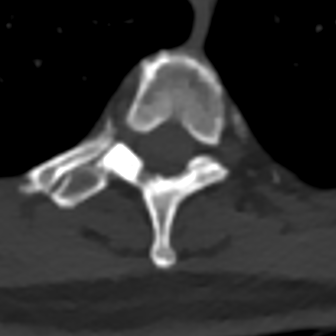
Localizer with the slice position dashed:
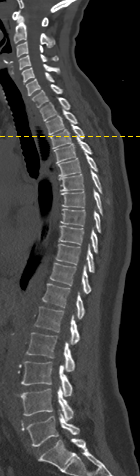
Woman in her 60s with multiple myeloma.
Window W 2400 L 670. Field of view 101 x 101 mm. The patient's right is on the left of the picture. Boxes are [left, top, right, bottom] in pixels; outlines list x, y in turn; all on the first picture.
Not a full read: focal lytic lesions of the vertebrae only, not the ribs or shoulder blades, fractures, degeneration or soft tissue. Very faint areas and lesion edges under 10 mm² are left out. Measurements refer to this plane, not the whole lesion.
First image: axial CT of the spine, zoomed in, monoenergetic 40 keV image; low-dose, no contrast.
The slice cuts parts of T3 and T4.
The vertebra's cross-section is at [104, 56, 227, 267].
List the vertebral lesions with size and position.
No lytic lesion was outlined on this cut.